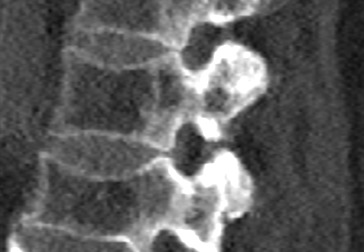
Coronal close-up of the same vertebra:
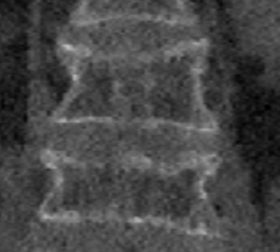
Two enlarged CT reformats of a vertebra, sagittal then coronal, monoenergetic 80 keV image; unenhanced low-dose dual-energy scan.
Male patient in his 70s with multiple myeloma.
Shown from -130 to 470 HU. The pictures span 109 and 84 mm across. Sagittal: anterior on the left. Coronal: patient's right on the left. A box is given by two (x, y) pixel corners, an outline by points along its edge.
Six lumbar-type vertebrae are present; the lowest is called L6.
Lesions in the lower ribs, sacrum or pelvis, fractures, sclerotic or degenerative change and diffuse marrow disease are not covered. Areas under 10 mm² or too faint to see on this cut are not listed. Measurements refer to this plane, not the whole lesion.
Region: thoracic and lumbar spine.
Centered on L1. Also in view: T12 and L2.
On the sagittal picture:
13 x 11 mm osteolytic lesion, at (99, 94)-(141, 135).
8 x 5 mm osteolytic lesion, at (107, 182)-(130, 199).
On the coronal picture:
18 x 11 mm osteolytic lesion, outline (100, 72) (112, 78) (111, 96) (108, 100) (108, 105) (112, 109) (107, 111) (108, 115) (81, 116) (76, 113) (74, 117) (67, 117) (67, 109) (77, 106) (98, 108) (104, 105) (99, 93) (92, 91) (93, 76).
14 x 10 mm osteolytic lesion, outline (184, 54) (192, 60) (186, 72) (192, 88) (176, 90) (173, 88) (178, 79) (152, 63) (166, 63) (172, 58) (179, 59).